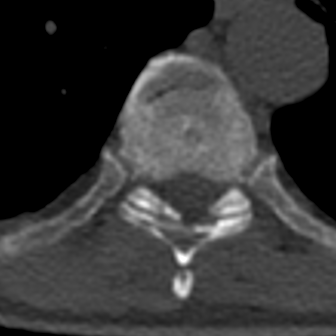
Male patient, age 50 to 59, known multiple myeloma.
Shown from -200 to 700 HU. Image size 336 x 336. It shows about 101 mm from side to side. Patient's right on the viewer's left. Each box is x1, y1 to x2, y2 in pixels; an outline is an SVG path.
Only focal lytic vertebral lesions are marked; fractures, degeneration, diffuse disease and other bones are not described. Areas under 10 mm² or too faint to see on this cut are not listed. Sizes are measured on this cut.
Axial CT of the spine, zoomed in, monoenergetic 120 keV image; low-dose technique without contrast.
The slice lies in the thoracic spine.
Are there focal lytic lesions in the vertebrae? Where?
| Finding | Size | Location |
|---|---|---|
| lytic lesion | 1.0 x 0.5 cm | x1=166 y1=232 x2=199 y2=249 |